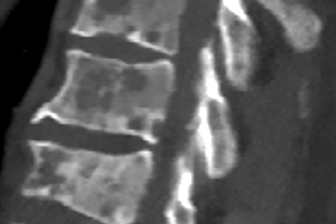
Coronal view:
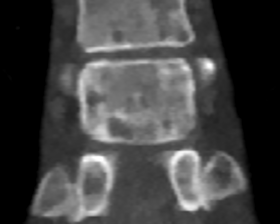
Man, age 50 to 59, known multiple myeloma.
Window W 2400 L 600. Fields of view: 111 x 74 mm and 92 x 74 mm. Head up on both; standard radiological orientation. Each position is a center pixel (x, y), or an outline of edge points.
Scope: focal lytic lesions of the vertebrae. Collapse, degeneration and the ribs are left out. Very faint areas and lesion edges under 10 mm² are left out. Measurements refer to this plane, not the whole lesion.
Two enlarged CT reformats of a vertebra, sagittal then coronal, monoenergetic 40 keV image; low-dose technique without contrast.
Thoracic spine.
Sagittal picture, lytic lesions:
- Focal lytic lesion, partly visible, at center (112, 9).
- Focal lytic lesion, 5 x 3 mm, at center (152, 36).
- Focal lytic lesion, 16 x 11 mm, seen as 2 separate areas, of which the first was measured, center (94, 89) and center (131, 79).
- Focal lytic lesion, 5 x 4 mm, at center (135, 123).
- Focal lytic lesion, 6 x 4 mm, at center (158, 127).
- Focal lytic lesion, 15 x 10 mm, outline (43, 150) (60, 154) (53, 171) (64, 179) (55, 193) (52, 193) (49, 185) (33, 184) (39, 177) (40, 167) (45, 161).
- Focal lytic lesion, 4 x 3 mm, at center (106, 210).
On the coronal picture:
- Focal lytic lesion, partly visible, at center (163, 6).
- Focal lytic lesion, 9 x 5 mm, at center (120, 126).
- Focal lytic lesion, 7 x 6 mm, at center (92, 184).
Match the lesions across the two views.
Sagittal center (158, 127) matches coronal center (120, 126); AP 4 mm, transverse 7 mm, craniocaudal 6 mm.